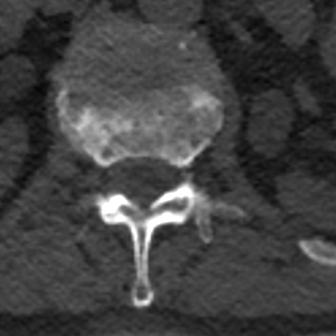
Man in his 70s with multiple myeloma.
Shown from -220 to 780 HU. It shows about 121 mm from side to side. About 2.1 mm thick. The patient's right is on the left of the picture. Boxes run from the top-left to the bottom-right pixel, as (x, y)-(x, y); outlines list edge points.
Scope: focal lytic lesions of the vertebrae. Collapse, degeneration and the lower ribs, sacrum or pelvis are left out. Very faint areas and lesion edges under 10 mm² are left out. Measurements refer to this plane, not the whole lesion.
Axial CT slice, enlarged on the vertebra, conventional image; unenhanced low-dose dual-energy scan.
Region: lumbar spine.
The vertebra's cross-section is at (56, 89)-(241, 305).
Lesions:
4 mm focal lytic lesion, at (137, 287)-(144, 297).
Total: one focal lytic lesion.